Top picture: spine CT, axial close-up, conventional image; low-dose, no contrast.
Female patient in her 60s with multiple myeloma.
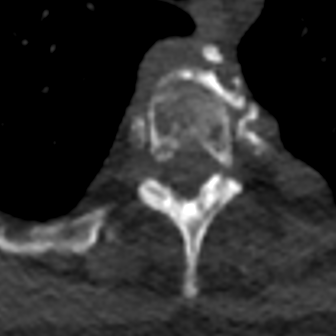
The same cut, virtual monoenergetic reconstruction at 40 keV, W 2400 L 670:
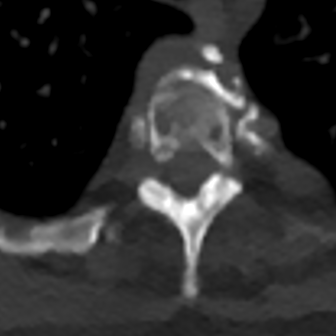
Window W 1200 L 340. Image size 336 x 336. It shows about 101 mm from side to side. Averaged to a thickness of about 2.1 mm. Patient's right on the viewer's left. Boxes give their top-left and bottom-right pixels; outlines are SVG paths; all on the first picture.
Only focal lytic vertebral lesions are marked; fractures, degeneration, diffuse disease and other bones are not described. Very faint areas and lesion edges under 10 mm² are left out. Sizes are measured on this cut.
Region: thoracic spine.
Levels in the slice: T2 and T3.
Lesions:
[{"label": "focal lytic lesion", "size": "16 mm", "location": "outline M192 54L199 55L213 66L227 67L233 88H226L213 69L192 66Z"},
{"label": "focal lytic lesion", "size": "8 mm", "location": "x1=154 y1=109 x2=173 y2=134"}]